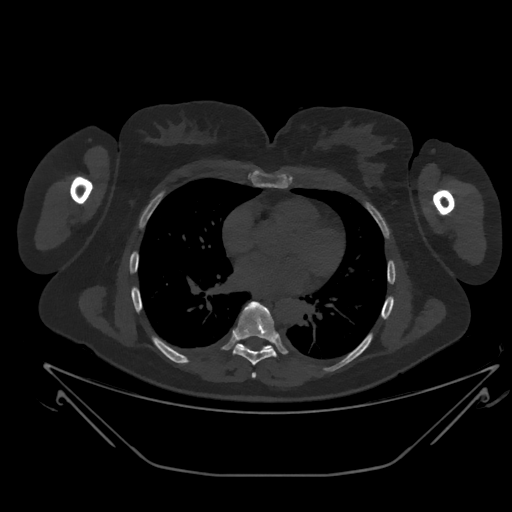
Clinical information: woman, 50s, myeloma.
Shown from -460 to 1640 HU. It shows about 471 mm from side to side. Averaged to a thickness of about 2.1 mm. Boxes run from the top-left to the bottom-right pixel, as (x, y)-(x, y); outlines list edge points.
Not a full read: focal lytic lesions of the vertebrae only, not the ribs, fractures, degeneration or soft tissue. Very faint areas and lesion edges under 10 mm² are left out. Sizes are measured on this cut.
Axial CT slice of the trunk, virtual monoenergetic reconstruction at 40 keV; non-contrast, dual-layer spectral CT.
The slice lies in the thoracic spine.
Vertebra: (233, 302)-(275, 364).
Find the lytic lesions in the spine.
No lytic lesion was outlined on this cut.